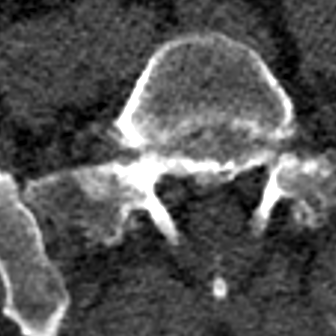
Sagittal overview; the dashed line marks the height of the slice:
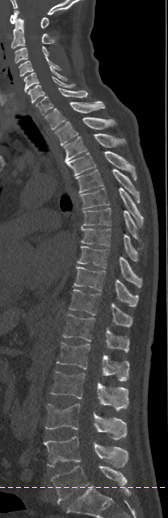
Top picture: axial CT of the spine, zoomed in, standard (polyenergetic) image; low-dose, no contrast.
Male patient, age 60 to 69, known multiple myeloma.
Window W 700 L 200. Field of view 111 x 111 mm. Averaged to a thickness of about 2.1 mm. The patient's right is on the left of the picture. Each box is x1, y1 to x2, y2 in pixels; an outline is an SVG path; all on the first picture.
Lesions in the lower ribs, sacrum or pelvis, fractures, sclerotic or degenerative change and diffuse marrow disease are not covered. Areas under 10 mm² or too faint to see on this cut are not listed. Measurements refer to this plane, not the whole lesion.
The slice passes through L5.
Vertebra: x1=114 y1=32 x2=296 y2=150.
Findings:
No focal lytic lesion is marked on this image.